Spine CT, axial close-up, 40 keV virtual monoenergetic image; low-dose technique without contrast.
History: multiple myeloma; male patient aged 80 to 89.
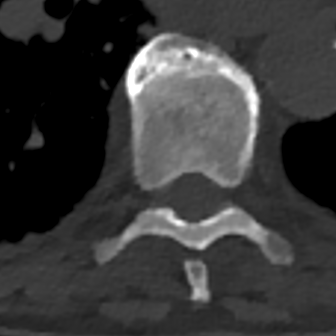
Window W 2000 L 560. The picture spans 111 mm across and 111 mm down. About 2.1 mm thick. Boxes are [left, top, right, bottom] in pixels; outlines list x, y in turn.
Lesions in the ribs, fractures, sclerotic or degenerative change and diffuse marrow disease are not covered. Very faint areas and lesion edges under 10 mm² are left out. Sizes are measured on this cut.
Region: thoracic spine.
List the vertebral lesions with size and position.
No lytic lesion was outlined on this cut.